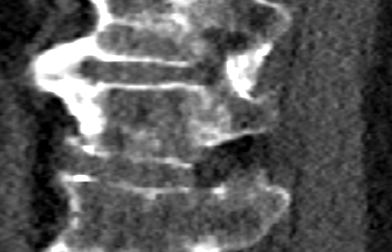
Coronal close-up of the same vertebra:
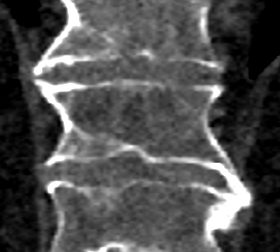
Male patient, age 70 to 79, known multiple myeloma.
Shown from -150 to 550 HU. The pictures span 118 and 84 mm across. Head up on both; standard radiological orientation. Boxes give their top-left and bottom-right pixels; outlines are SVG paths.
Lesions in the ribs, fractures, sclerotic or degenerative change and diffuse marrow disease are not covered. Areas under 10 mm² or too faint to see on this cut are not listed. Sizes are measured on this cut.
Two enlarged CT reformats of a vertebra, sagittal then coronal, standard (polyenergetic) image; low-dose technique without contrast.
The pictures show the thoracic spine.
The pictures are centered on T11. Neighbors in view: T10 and T12.
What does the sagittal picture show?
Partly visible focal osteolytic lesion, at x1=109 y1=0 x2=141 y2=18. Focal osteolytic lesion, 8 by 6 mm, at x1=104 y1=128 x2=125 y2=150. Focal osteolytic lesion, 6 by 4 mm, at x1=133 y1=104 x2=148 y2=122. Focal osteolytic lesion, 5 by 2 mm, at x1=211 y1=220 x2=228 y2=228.
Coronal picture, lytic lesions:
Focal osteolytic lesion, partly visible, at x1=172 y1=0 x2=197 y2=53. 8 by 5 mm focal osteolytic lesion, at x1=74 y1=105 x2=99 y2=122. Focal osteolytic lesion, 7 by 2 mm, at x1=116 y1=216 x2=138 y2=224.
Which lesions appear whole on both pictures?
The lesion at x1=133 y1=104 x2=148 y2=122 (sagittal) is the one at x1=74 y1=105 x2=99 y2=122 (coronal): 5 mm front to back, 8 mm side to side, 6 mm tall.